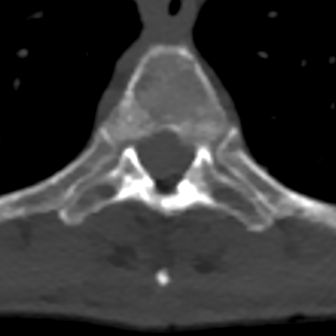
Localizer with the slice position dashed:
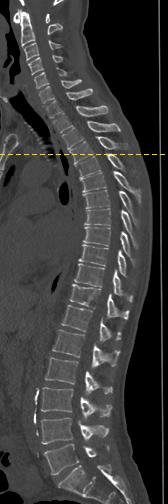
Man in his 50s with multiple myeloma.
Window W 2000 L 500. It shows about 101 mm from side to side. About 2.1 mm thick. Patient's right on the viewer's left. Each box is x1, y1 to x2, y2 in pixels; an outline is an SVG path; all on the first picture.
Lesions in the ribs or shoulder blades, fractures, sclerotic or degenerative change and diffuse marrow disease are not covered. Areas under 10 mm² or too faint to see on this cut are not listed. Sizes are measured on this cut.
First image: axial CT slice, enlarged on the vertebra, 40 keV virtual monoenergetic image; unenhanced low-dose dual-energy scan.
Levels in the slice: T3 and T4.
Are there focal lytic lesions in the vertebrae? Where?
No focal lytic lesion is marked on this image.